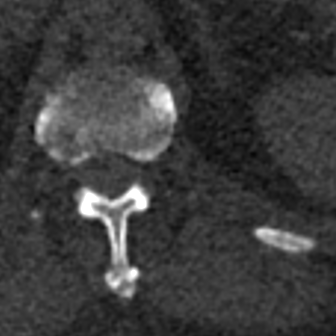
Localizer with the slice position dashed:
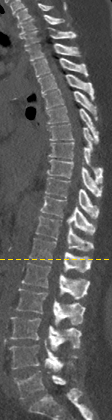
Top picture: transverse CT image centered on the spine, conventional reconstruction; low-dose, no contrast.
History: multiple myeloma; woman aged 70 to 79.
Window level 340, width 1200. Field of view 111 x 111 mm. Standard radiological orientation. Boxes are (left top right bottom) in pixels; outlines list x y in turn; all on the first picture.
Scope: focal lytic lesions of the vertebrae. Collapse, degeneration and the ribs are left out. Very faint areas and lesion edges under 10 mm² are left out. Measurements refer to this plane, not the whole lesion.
Level: T12.
Vertebra: (34 82 175 296).
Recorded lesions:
No lytic lesion was outlined on this cut.